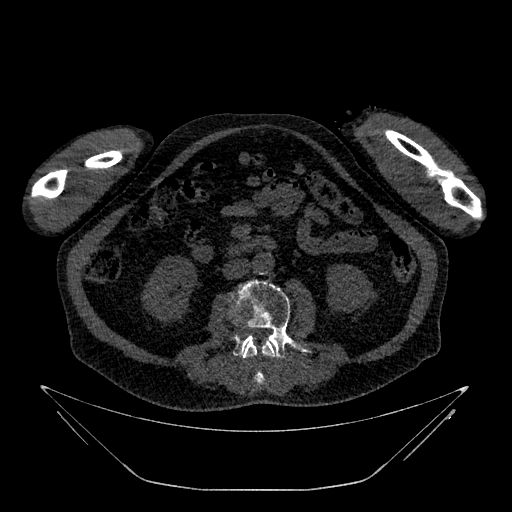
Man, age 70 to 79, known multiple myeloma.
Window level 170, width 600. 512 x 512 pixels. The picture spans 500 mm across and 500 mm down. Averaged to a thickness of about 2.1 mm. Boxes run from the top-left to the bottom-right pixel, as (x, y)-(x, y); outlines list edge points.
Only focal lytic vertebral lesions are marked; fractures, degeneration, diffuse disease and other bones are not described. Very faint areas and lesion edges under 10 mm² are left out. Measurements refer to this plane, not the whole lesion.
Axial CT slice of the trunk, conventional reconstruction; unenhanced low-dose dual-energy scan.
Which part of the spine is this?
Lumbar spine.
The slice cuts parts of L2 and L3.
Vertebra: (233, 280)-(309, 357).
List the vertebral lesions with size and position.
39 mm lytic lesion, outline (270, 289) (272, 291) (275, 291) (275, 299) (276, 300) (278, 298) (277, 296) (280, 296) (280, 301) (283, 302) (283, 309) (281, 310) (281, 315) (284, 317) (284, 321) (282, 321) (278, 327) (271, 322) (273, 318) (269, 311) (265, 308) (268, 303) (266, 298) (269, 296) (268, 291).